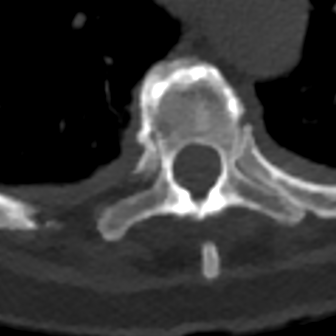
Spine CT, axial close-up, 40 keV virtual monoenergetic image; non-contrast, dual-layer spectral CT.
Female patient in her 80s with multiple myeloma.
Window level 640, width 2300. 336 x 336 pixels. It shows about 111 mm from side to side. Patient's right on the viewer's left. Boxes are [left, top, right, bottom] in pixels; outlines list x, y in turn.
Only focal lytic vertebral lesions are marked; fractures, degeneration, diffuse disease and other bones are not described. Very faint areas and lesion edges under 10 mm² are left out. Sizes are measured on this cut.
Region: thoracic spine.
The slice cuts parts of T4 and T5.
T5 lies at [100, 70, 304, 240].
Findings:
No focal lytic lesion is marked on this image.